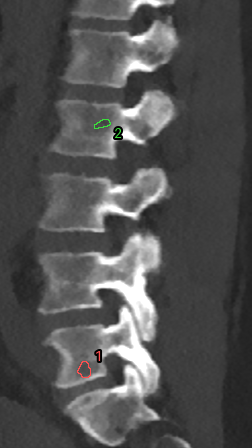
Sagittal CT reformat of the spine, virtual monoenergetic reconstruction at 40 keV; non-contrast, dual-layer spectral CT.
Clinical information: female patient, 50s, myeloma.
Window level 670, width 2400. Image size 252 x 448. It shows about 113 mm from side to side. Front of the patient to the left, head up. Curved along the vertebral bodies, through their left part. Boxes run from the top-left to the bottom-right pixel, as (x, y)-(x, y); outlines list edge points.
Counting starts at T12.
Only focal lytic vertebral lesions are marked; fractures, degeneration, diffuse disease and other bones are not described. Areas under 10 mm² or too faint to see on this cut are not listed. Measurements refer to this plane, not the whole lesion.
The image shows T12 to L5.
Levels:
T12: (72, 0)-(174, 32)
L1: (64, 22)-(177, 87)
L2: (51, 91)-(173, 158)
L3: (39, 168)-(167, 265)
L4: (39, 234)-(155, 341)
L5: (46, 306)-(159, 393)
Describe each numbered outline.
1. Focal osteolytic lesion, 7 mm, at (78, 362)-(89, 376).
2. Focal osteolytic lesion, 7 mm, at (95, 120)-(109, 127).